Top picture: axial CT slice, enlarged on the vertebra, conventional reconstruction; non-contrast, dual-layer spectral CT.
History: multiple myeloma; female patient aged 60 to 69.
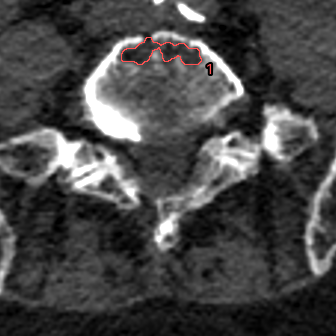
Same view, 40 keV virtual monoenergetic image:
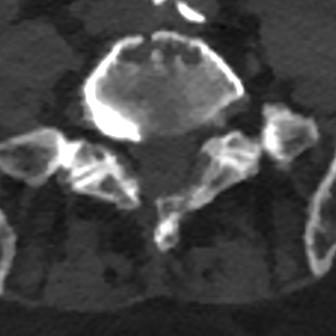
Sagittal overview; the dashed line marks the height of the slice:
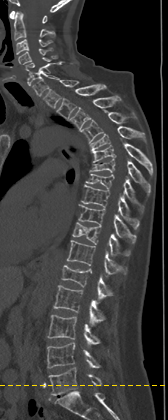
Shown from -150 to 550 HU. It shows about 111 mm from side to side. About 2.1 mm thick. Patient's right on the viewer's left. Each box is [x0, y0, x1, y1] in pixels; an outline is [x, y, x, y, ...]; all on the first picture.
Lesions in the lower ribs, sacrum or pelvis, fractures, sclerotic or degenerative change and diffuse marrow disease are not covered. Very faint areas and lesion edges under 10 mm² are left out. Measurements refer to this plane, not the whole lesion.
Level: L5.
L5 lies at [75, 32, 245, 249].
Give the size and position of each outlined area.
1. 26 by 8 mm focal osteolytic lesion, outline [147, 38, 160, 46, 166, 43, 173, 46, 183, 44, 188, 49, 196, 49, 200, 60, 197, 63, 185, 63, 178, 54, 165, 60, 159, 46, 152, 49, 148, 58, 141, 63, 122, 59, 125, 50, 135, 49].